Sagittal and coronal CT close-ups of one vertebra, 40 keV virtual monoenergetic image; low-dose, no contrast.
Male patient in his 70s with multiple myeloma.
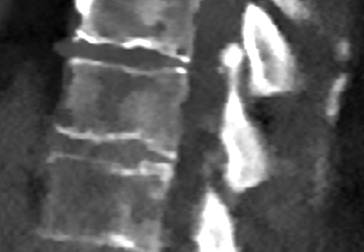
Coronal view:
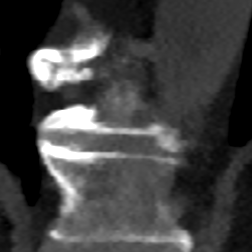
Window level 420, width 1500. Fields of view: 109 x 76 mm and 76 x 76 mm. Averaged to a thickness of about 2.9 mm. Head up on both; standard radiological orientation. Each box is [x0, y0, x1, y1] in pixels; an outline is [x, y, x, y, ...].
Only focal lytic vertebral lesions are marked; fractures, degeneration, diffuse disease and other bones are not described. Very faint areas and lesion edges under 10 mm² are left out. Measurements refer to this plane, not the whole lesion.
Thoracic spine.
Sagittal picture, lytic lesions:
- 7 mm osteolytic lesion, at [54, 109, 71, 126].
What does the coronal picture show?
- 7 mm osteolytic lesion, at [132, 110, 153, 127].
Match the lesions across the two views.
The lesion at [54, 109, 71, 126] (sagittal) is the one at [132, 110, 153, 127] (coronal): 5 mm front to back, 6 mm side to side, 5 mm tall.